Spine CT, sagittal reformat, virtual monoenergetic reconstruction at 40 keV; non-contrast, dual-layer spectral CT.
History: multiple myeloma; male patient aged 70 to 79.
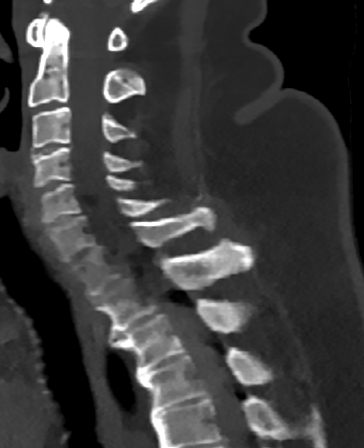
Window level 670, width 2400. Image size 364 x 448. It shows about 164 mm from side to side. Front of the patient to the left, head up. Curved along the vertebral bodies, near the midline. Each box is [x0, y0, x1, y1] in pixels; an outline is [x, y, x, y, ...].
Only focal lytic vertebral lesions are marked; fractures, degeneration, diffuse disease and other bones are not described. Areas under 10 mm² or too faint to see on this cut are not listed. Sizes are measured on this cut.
Vertebrae in view: C1 to T4.
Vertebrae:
C1: [26, 14, 127, 49]; C2: [28, 17, 144, 106]; C3: [33, 107, 136, 146]; C4: [31, 148, 140, 186]; C5: [41, 177, 133, 222]; C6: [50, 197, 158, 261]; C7: [73, 208, 214, 296]; T1: [95, 240, 253, 339]; T2: [111, 299, 242, 380]; T3: [141, 347, 268, 417]; T4: [152, 395, 323, 447]
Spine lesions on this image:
No lytic lesion was outlined on this cut.